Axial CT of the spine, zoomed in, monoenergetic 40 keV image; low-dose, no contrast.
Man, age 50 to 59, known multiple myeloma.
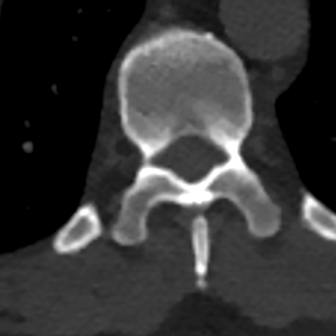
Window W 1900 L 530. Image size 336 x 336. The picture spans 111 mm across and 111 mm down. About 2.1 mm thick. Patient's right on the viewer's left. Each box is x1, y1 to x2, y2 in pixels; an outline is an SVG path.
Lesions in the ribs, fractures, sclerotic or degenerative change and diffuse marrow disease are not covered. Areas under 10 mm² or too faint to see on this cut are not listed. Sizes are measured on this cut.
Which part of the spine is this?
Thoracic spine.
Vertebra: x1=113 y1=29 x2=277 y2=244.
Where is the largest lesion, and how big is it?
No focal lytic lesion is marked on this image.